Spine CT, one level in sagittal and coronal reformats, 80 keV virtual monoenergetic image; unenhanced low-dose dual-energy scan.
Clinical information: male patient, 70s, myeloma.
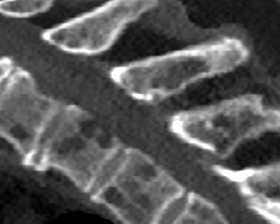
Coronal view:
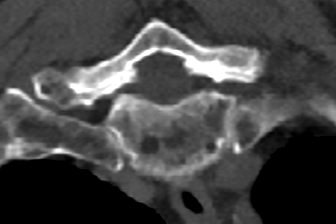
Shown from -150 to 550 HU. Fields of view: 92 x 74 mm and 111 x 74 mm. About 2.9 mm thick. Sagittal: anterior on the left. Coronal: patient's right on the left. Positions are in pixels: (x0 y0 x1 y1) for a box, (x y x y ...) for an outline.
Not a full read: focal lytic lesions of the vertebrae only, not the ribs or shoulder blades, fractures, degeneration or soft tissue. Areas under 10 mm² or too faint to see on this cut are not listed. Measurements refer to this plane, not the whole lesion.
Region: cervical and thoracic spine.
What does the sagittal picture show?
Focal lytic lesion, 0.6 x 0.5 cm, at (11 123 27 140). 1.8 x 1.0 cm focal lytic lesion, outline (85 120 95 122 93 133 96 137 105 133 109 134 110 145 104 148 100 146 95 137 89 137 78 151 70 150 65 154 59 153 58 148 61 144 76 135 80 130 79 122). Focal lytic lesion, 0.7 x 0.5 cm, in 2 parts (size of the first), (105 187 122 206) and (135 194 152 208). Focal lytic lesion, 0.7 x 0.5 cm, at (135 165 155 180).
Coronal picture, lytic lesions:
Focal lytic lesion, 0.7 x 0.4 cm, at (118 118 131 136). Focal lytic lesion, 1.6 x 0.6 cm, outline (179 129 187 134 182 145 168 147 161 143 156 152 143 153 141 151 141 141 145 136 164 139). 1.8 x 0.7 cm focal lytic lesion, outline (221 100 226 102 223 126 218 132 212 134 214 150 210 151 206 147 209 127 203 116 210 107 216 106).
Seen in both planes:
Sagittal (58 120 110 154) matches coronal (141 129 187 153).